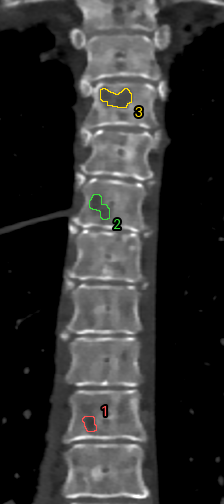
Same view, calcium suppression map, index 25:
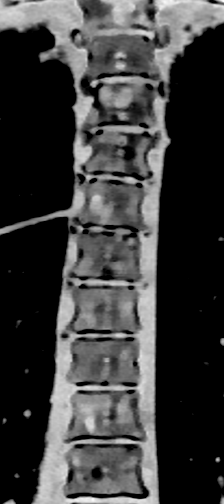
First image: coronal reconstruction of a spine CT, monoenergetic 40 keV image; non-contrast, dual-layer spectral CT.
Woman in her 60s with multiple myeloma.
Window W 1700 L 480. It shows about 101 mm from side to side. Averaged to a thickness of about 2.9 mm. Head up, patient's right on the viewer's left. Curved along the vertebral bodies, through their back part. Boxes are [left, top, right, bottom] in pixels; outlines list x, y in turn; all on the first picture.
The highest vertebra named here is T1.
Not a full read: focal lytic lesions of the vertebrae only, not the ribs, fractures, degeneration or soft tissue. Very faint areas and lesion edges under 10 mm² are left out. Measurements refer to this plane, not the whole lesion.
Levels shown: T1 to T10.
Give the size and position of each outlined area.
1. Lytic lesion, 7 mm, at [83, 417, 95, 430].
2. Lytic lesion, 12 mm, at [90, 195, 108, 218].
3. Lytic lesion, 14 mm, outline [103, 89, 115, 95, 118, 95, 126, 89, 130, 94, 130, 101, 127, 102, 125, 106, 108, 104, 107, 100, 101, 98, 101, 90].